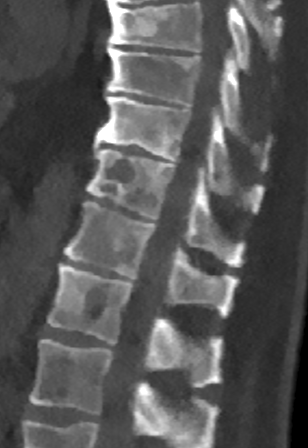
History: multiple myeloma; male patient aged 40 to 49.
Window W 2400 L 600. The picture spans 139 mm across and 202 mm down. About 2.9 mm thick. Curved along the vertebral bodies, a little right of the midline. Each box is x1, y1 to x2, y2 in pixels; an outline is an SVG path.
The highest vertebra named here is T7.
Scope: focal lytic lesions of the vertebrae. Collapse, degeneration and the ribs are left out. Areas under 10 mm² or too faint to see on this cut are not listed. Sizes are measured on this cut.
Spine CT, sagittal reformat, monoenergetic 40 keV image; low-dose, no contrast.
Levels shown: T7 to L3.
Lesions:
7 x 4 mm focal lytic lesion, at x1=100 y1=184 x2=115 y2=192. Focal lytic lesion, 14 x 10 mm, at x1=105 y1=160 x2=134 y2=182. Focal lytic lesion, 11 x 6 mm, at x1=124 y1=238 x2=136 y2=261. 14 x 10 mm focal lytic lesion, at x1=85 y1=288 x2=106 y2=318.
Summary: four focal lytic lesions.